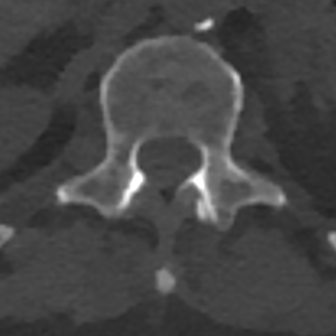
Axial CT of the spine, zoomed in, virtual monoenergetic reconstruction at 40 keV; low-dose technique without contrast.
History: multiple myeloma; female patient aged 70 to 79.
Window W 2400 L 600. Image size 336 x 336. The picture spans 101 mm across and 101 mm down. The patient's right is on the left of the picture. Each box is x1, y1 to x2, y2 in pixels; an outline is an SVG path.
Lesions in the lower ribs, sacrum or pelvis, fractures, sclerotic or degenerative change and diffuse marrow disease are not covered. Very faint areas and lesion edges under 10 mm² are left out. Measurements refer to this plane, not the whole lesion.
Region: thoracic and lumbar spine.
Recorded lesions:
- 8 mm osteolytic lesion, at x1=182 y1=81 x2=206 y2=99.